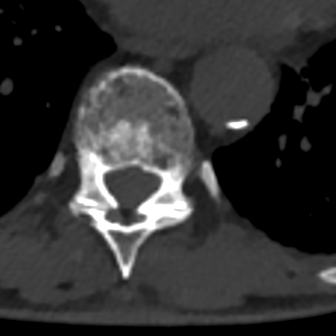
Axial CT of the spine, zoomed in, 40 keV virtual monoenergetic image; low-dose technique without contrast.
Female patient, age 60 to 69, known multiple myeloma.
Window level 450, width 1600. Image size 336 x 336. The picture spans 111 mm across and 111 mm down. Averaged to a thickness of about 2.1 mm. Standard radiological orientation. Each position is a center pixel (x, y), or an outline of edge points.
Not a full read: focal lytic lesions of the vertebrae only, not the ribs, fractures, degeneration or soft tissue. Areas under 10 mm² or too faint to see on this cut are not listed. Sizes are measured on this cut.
The slice lies in the thoracic spine.
The slice cuts parts of T9 and T10.
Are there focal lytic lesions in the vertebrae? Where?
| Label | Size on this cut | Position |
|---|---|---|
| focal osteolytic lesion | 8 mm | center (123, 87) |
| focal osteolytic lesion | 8 mm | center (162, 158) |